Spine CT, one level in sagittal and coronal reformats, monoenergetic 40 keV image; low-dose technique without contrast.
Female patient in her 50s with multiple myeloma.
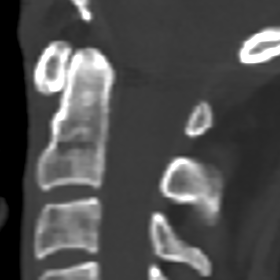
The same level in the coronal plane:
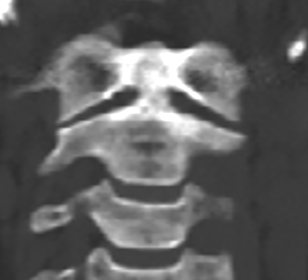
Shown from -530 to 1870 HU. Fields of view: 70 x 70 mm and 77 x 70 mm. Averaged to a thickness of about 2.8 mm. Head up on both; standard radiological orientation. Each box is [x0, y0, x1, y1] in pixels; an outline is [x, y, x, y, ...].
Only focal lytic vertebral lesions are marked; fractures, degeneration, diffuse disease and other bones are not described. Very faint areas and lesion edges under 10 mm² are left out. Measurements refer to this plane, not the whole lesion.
Region: cervical spine.
The pictures are centered on C2. Neighbors in view: C1, C3 and C4.
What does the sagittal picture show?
0.8 x 0.3 cm focal osteolytic lesion, at [60, 142, 90, 154].
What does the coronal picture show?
0.6 x 0.3 cm focal osteolytic lesion, at [137, 142, 161, 153].
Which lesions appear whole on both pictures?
The lesion at [60, 142, 90, 154] (sagittal) is the one at [137, 142, 161, 153] (coronal): 8 mm front to back, 6 mm side to side, 3 mm tall.